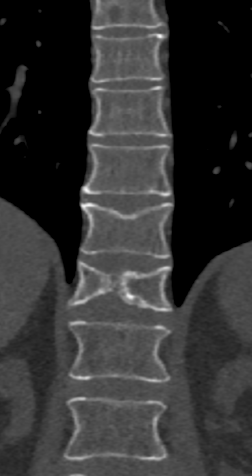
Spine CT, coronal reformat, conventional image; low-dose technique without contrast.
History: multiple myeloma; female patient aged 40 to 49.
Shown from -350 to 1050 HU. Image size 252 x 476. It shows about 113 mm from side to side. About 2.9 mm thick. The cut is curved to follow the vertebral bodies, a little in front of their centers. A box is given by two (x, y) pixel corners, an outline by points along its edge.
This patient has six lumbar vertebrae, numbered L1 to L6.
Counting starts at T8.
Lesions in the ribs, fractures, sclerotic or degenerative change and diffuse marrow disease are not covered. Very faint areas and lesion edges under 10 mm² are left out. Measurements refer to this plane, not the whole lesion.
Levels shown: T8 to L3.
Vertebrae:
T8: (92, 0)-(160, 29)
T9: (90, 34)-(163, 82)
T10: (89, 86)-(169, 136)
T11: (81, 144)-(171, 196)
T12: (79, 203)-(171, 257)
L1: (68, 262)-(171, 311)
L2: (68, 321)-(169, 382)
L3: (64, 397)-(167, 459)
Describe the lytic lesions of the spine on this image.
8 mm focal osteolytic lesion, at (109, 6)-(121, 22). 7 mm focal osteolytic lesion, at (101, 100)-(110, 115). 10 mm focal osteolytic lesion, seen as 2 separate areas, of which the first was measured, (83, 339)-(98, 357) and (84, 358)-(101, 368); mean about 20 HU.
Total: three focal osteolytic lesions. Largest: 10 mm.